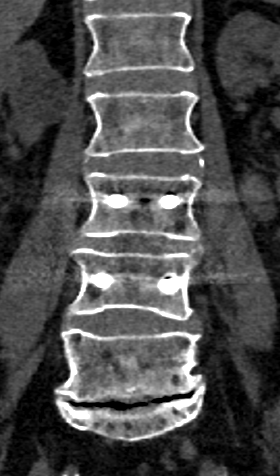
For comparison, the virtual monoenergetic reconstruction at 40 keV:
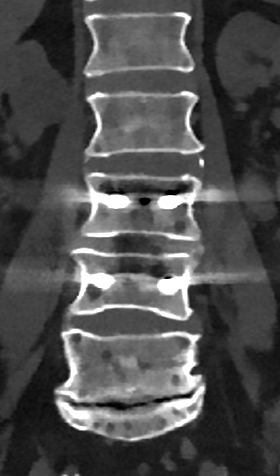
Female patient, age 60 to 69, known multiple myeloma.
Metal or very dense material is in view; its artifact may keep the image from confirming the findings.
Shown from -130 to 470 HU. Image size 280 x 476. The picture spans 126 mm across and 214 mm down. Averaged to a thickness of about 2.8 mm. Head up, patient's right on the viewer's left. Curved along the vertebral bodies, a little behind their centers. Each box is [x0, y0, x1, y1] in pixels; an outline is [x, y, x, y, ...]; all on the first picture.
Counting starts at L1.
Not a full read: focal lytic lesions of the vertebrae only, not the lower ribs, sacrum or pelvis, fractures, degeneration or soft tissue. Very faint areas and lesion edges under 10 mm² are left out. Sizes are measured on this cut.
First image: coronal CT reformat of the spine, conventional image; unenhanced low-dose dual-energy scan.
Vertebrae in view: L1 to L5.
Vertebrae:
L1: [85, 13, 192, 75]
L2: [86, 92, 203, 156]
L3: [83, 173, 199, 238]
L4: [69, 249, 194, 319]
L5: [57, 330, 198, 401]
Lesions:
6 by 4 mm focal osteolytic lesion, at [175, 221, 184, 232]. Focal osteolytic lesion, 7 by 6 mm, at [88, 286, 101, 299]. Focal osteolytic lesion, 6 by 5 mm, at [101, 351, 111, 362]. Focal osteolytic lesion, 6 by 3 mm, at [139, 362, 150, 369].
Total: four focal osteolytic lesions.